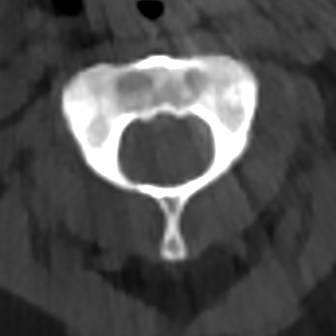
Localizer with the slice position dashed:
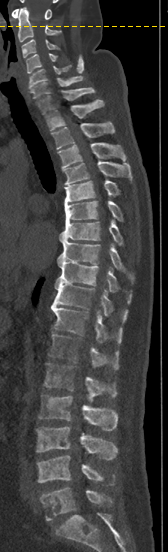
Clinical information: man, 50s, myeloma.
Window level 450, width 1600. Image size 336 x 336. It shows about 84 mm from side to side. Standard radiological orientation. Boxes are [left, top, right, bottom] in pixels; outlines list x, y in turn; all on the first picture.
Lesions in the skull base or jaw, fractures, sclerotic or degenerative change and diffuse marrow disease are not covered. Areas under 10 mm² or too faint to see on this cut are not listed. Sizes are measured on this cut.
Top picture: axial CT of the spine, zoomed in, 40 keV virtual monoenergetic image; unenhanced low-dose dual-energy scan.
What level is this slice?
Level: C2.
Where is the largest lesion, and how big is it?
No focal lytic lesion is marked on this image.